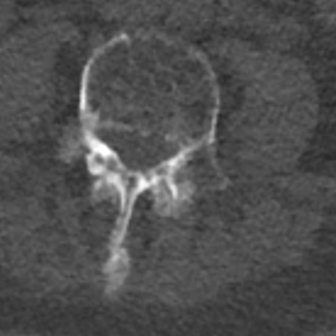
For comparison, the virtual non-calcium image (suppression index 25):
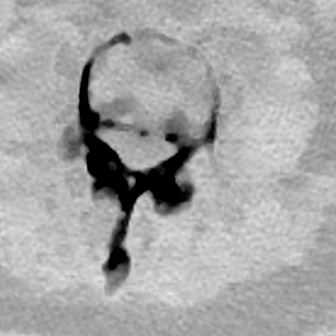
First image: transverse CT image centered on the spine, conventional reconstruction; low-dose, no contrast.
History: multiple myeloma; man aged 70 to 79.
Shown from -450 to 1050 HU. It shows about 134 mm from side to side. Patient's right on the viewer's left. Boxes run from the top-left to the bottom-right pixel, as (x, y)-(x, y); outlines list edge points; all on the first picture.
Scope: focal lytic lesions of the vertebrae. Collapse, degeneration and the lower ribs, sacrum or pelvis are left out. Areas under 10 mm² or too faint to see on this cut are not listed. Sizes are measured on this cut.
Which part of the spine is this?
The slice lies in the lumbar spine.
The slice cuts parts of L3 and L4.
Vertebra: (58, 31)-(228, 251).
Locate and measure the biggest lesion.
28 mm focal osteolytic lesion, outline (118, 43) (123, 44) (128, 50) (128, 71) (133, 77) (133, 84) (129, 86) (119, 79) (113, 79) (111, 86) (120, 90) (123, 95) (115, 96) (110, 101) (103, 99) (97, 107) (93, 108) (90, 103) (92, 98) (90, 83) (94, 81) (95, 75) (104, 68) (107, 54).
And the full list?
28 mm focal osteolytic lesion, outline (118, 43) (123, 44) (128, 50) (128, 71) (133, 77) (133, 84) (129, 86) (119, 79) (113, 79) (111, 86) (120, 90) (123, 95) (115, 96) (110, 101) (103, 99) (97, 107) (93, 108) (90, 103) (92, 98) (90, 83) (94, 81) (95, 75) (104, 68) (107, 54).
6 mm focal osteolytic lesion, at (187, 62)-(201, 72).
10 mm focal osteolytic lesion, at (187, 100)-(206, 123).